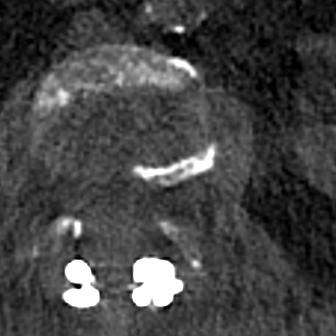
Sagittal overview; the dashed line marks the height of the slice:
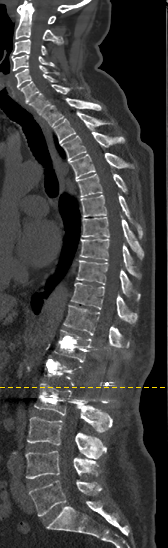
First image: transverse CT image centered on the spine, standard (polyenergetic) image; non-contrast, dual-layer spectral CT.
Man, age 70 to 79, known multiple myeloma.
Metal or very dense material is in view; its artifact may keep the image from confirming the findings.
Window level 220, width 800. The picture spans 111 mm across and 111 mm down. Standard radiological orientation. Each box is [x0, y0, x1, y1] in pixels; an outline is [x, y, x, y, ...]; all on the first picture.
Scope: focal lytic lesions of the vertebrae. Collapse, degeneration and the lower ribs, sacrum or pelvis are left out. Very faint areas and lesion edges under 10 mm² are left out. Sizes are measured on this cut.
The slice cuts parts of L1 and L2.
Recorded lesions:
No lytic lesion is recorded on this cut.